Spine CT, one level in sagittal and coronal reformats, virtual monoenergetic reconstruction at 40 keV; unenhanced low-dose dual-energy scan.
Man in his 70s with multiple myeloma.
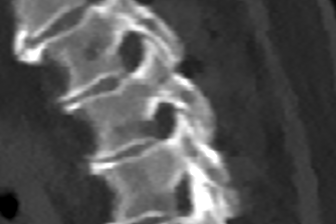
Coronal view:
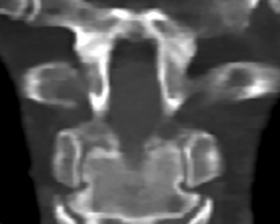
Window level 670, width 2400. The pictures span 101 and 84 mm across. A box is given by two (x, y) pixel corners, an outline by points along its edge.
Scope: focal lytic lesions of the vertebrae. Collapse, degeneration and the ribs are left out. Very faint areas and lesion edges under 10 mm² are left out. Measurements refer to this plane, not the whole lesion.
Thoracic spine.
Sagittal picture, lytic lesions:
| Label | Size on this cut | Position |
|---|---|---|
| osteolytic lesion | 8 by 4 mm | (83, 37)-(101, 60) |
| osteolytic lesion | 7 by 5 mm | (141, 121)-(160, 138) |
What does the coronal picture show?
| Label | Size on this cut | Position |
|---|---|---|
| osteolytic lesion | 6 by 4 mm | (161, 122)-(176, 139) |
| osteolytic lesion | 5 by 4 mm | (168, 199)-(182, 211) |
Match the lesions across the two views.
Sagittal (141, 121)-(160, 138) matches coronal (161, 122)-(176, 139); AP 6 mm, transverse 5 mm, craniocaudal 5 mm.